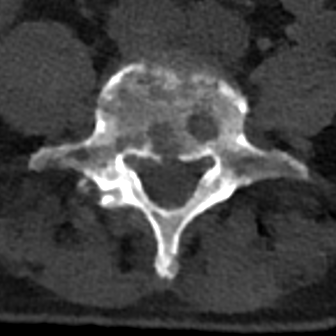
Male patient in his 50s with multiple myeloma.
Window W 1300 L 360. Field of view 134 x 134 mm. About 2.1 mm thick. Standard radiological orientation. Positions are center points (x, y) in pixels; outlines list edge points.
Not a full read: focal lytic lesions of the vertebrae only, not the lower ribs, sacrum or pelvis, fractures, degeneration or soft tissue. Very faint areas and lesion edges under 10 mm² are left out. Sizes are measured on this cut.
Axial CT of the spine, zoomed in, monoenergetic 40 keV image; unenhanced low-dose dual-energy scan.
The slice lies in the lumbar spine.
The slice cuts parts of L4 and L5.
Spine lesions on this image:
| Finding | Size | Location |
|---|---|---|
| lytic lesion | 9 x 5 mm | center (76, 154) |
| lytic lesion | 18 x 12 mm | seen as 2 separate areas, of which the first was measured, center (164, 142) and center (129, 142) |
| lytic lesion | 6 x 5 mm | center (143, 78) |
| lytic lesion | 16 x 11 mm | center (201, 125) |